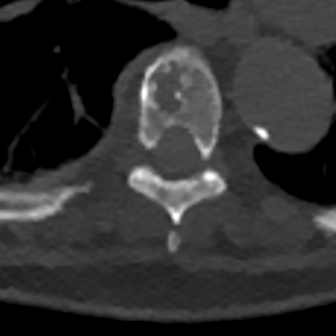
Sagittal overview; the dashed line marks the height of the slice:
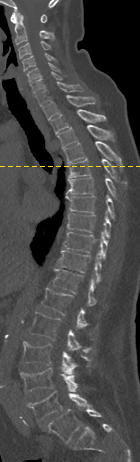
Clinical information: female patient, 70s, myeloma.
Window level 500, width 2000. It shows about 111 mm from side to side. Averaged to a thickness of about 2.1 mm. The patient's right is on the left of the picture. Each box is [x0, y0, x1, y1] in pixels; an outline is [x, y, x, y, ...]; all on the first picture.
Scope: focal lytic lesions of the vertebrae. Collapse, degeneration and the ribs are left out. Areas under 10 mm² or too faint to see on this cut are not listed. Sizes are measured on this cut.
First image: transverse CT image centered on the spine, virtual monoenergetic reconstruction at 40 keV; low-dose technique without contrast.
This is T5.
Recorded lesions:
- Focal lytic lesion, 16 mm, at [152, 64, 181, 112].